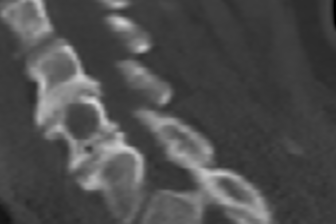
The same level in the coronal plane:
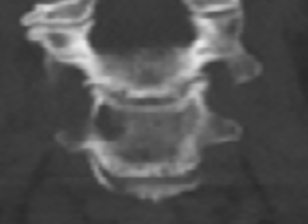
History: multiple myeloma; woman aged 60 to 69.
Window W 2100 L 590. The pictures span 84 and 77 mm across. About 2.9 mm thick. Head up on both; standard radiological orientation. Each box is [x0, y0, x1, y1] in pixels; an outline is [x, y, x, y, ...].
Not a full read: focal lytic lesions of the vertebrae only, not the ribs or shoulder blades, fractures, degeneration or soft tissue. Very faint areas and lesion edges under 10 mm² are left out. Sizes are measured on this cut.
Two enlarged CT reformats of a vertebra, sagittal then coronal, conventional image; unenhanced low-dose dual-energy scan.
The pictures show the cervical and thoracic spine.
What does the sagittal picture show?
9 mm osteolytic lesion, at [69, 104, 95, 138]; about 80 HU inside.
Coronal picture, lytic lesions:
9 mm osteolytic lesion, at [95, 106, 124, 138]; about 70 HU inside.
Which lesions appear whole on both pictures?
The lesion at [69, 104, 95, 138] (sagittal) is the one at [95, 106, 124, 138] (coronal): 7 mm front to back, 7 mm side to side, 9 mm tall.